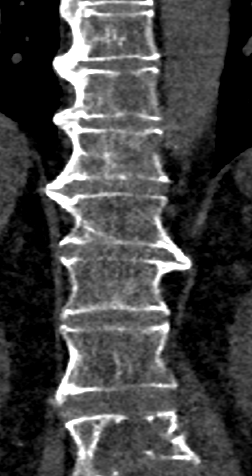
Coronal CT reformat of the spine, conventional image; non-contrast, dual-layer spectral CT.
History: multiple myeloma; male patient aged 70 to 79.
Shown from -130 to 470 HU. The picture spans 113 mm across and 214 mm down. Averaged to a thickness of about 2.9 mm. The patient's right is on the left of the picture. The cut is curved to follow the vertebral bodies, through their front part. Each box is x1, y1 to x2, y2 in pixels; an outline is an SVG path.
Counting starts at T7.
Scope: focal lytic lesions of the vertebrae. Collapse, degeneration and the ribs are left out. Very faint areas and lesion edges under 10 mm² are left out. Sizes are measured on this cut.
The image shows T7 to L2.
Levels:
T7: x1=62 y1=0 x2=152 y2=8; T8: x1=53 y1=8 x2=158 y2=65; T9: x1=55 y1=67 x2=161 y2=120; T10: x1=49 y1=120 x2=167 y2=187; T11: x1=49 y1=192 x2=187 y2=260; T12: x1=60 y1=257 x2=189 y2=315; L1: x1=55 y1=324 x2=177 y2=401; L2: x1=66 y1=412 x2=199 y2=475
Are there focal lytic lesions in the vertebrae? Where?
Focal osteolytic lesion, 20 x 11 mm, outline M124 19L140 21L143 25V32L135 40L137 42L141 40L145 41L149 49L147 52L148 55H145V50L138 48V44H136L133 49L127 46V34L118 30V25Z.
Focal osteolytic lesion, 19 x 15 mm, at x1=113 y1=74 x2=147 y2=115.
Focal osteolytic lesion, 11 x 8 mm, at x1=79 y1=134 x2=100 y2=151.
Focal osteolytic lesion, 10 x 6 mm, at x1=83 y1=158 x2=104 y2=172.
Focal osteolytic lesion, 9 x 6 mm, at x1=146 y1=134 x2=158 y2=153.
Focal osteolytic lesion, 14 x 7 mm, at x1=116 y1=205 x2=130 y2=236.
Focal osteolytic lesion, 10 x 6 mm, at x1=131 y1=283 x2=150 y2=296.
Focal osteolytic lesion, 7 x 5 mm, at x1=81 y1=422 x2=91 y2=437.
Focal osteolytic lesion, partly visible, outline M127 418L164 422L165 427L159 436L171 444V455L155 453L151 448H146L141 451L140 457L120 469L112 467L106 475L100 473L94 467V455L103 430L110 421L119 423Z.